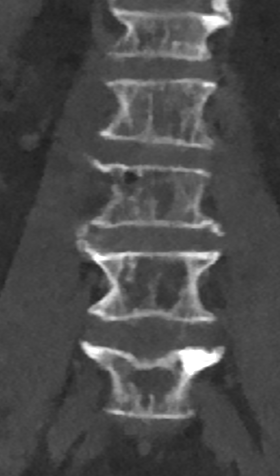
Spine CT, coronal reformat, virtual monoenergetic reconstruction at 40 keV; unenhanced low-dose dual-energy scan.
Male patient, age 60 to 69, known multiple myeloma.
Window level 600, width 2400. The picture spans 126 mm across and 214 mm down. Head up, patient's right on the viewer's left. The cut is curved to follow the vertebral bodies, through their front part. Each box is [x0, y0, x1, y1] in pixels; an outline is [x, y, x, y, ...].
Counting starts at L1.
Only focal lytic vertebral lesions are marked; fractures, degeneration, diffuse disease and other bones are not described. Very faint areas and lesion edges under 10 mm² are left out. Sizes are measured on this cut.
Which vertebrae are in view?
Vertebrae in view: L1 to L5.
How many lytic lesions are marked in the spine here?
Five focal osteolytic lesions.
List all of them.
- 16 x 11 mm focal osteolytic lesion, at [136, 23, 165, 49].
- 23 x 13 mm focal osteolytic lesion, in 3 parts (size of the first), [151, 89, 180, 136], [140, 101, 147, 110] and [185, 128, 191, 138].
- 29 x 20 mm focal osteolytic lesion, outline [150, 170, 166, 172, 165, 180, 173, 185, 173, 202, 164, 219, 157, 219, 157, 201, 149, 190, 144, 186, 136, 186, 129, 193, 121, 190, 116, 180, 127, 171, 143, 177].
- 32 x 23 mm focal osteolytic lesion, outline [141, 258, 153, 263, 184, 262, 186, 283, 178, 291, 178, 301, 171, 307, 161, 307, 155, 300, 155, 285, 161, 276, 160, 272, 148, 281, 149, 292, 141, 304, 135, 308, 127, 305, 129, 296, 120, 287, 118, 278, 127, 260, 126, 280, 131, 283, 135, 279, 137, 262].
- 26 x 17 mm focal osteolytic lesion, in 2 parts (size of the first), [122, 368, 178, 406] and [114, 357, 132, 367].